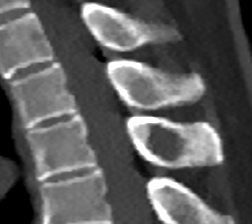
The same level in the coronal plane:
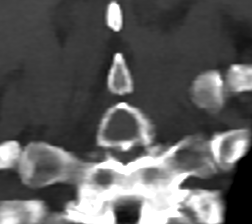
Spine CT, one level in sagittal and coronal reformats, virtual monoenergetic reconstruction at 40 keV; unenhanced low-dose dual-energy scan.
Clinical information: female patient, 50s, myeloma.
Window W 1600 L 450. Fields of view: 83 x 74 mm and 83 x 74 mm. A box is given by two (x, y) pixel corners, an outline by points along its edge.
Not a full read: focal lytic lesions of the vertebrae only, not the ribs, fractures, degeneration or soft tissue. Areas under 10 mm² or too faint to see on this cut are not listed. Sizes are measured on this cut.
The pictures show the thoracic spine.
The pictures are centered on T4. Also in view: T2, T3, T5 and T6.
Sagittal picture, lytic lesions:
Osteolytic lesion, 1.2 x 0.9 cm, outline (154, 126) (159, 126) (174, 134) (179, 147) (172, 157) (165, 158) (154, 152) (150, 146) (150, 129).
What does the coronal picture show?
Osteolytic lesion, 1.1 x 0.9 cm, outline (116, 112) (127, 112) (133, 119) (135, 122) (133, 137) (119, 140) (108, 137) (105, 132).
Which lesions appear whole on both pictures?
The lesion at (150, 126)-(179, 158) (sagittal) is the one at (105, 112)-(135, 140) (coronal): 10 mm front to back, 10 mm side to side, 11 mm tall.